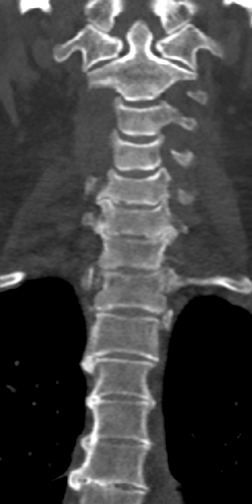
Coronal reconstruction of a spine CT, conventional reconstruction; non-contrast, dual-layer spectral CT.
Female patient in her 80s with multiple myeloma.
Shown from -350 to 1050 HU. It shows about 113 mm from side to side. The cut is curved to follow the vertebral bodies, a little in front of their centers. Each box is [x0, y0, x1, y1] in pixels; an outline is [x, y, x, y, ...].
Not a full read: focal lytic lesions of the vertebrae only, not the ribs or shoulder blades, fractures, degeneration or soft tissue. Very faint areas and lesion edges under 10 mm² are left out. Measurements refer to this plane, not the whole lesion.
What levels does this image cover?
Vertebrae in view: C1 to T6.
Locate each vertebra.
C1: [53, 22, 223, 69]
C2: [86, 22, 207, 102]
C3: [113, 99, 197, 136]
C4: [111, 133, 194, 170]
C5: [84, 167, 194, 204]
C6: [82, 197, 187, 237]
C7: [99, 234, 172, 269]
T1: [94, 271, 166, 313]
T2: [86, 312, 159, 359]
T3: [88, 359, 153, 399]
T4: [83, 400, 151, 444]
T5: [70, 441, 149, 486]
T6: [70, 477, 145, 503]
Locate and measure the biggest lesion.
No lytic lesion is recorded on this cut.